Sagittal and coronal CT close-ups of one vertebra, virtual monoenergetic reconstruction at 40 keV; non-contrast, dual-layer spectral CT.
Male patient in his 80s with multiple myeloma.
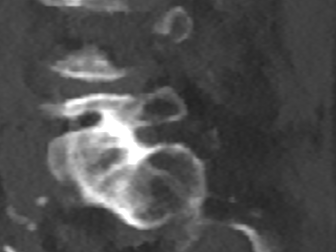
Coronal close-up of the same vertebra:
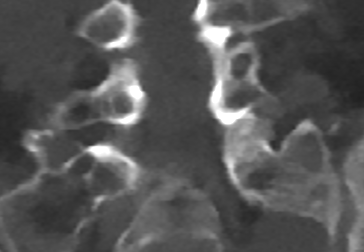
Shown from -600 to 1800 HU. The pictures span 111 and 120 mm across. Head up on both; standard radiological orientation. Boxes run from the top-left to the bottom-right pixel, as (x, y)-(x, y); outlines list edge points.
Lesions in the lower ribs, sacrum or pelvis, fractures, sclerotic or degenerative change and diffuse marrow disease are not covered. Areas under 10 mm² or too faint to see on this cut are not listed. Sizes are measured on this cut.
Region: lumbar spine.
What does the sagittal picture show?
[{"label": "lytic lesion", "size": "8 x 5 mm", "location": "(149, 100)-(171, 114)"}]
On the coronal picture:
[{"label": "lytic lesion", "size": "5 x 4 mm", "location": "(74, 104)-(88, 118)"}]
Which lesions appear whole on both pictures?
The lesion at (149, 100)-(171, 114) (sagittal) is the one at (74, 104)-(88, 118) (coronal): 7 mm front to back, 5 mm side to side, 5 mm tall.